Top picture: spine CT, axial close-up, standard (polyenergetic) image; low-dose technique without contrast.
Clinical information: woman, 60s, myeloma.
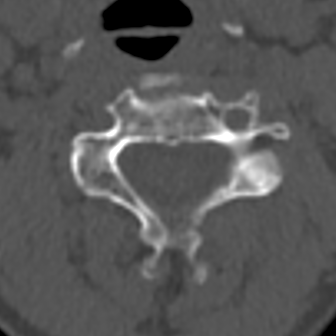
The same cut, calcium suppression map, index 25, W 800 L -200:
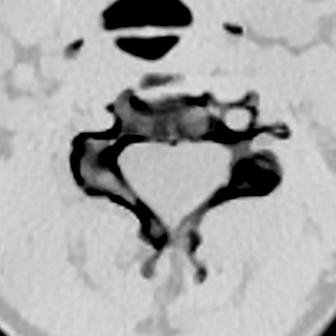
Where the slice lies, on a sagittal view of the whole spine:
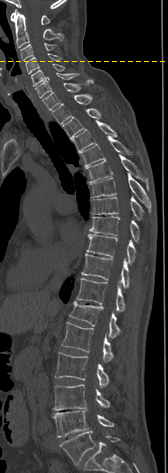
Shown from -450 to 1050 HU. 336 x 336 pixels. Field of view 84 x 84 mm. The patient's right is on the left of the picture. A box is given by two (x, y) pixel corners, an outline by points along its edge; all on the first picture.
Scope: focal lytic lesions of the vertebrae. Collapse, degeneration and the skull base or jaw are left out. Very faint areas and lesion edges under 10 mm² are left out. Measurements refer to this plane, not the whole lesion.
This is C4.
The vertebra's cross-section is at (70, 90)-(288, 281).
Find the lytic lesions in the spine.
No focal lytic lesion is marked on this image.